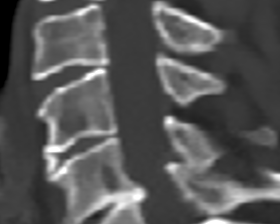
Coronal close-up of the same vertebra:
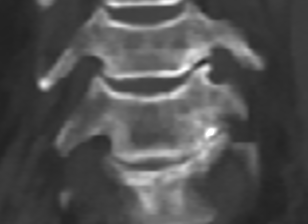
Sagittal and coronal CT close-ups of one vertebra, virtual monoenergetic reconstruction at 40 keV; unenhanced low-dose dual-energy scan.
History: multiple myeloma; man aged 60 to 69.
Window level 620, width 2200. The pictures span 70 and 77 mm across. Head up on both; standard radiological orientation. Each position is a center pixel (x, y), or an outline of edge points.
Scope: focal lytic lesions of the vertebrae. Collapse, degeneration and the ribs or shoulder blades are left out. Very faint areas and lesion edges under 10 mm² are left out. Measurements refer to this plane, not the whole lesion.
Cervical spine.
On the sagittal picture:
Osteolytic lesion, 7 x 6 mm, at center (72, 121).
Osteolytic lesion, 7 x 3 mm, at center (109, 177).
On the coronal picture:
Osteolytic lesion, 12 x 6 mm, at center (153, 133).
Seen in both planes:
Sagittal center (72, 121) matches coronal center (153, 133); AP 7 mm, transverse 11 mm, craniocaudal 6 mm.